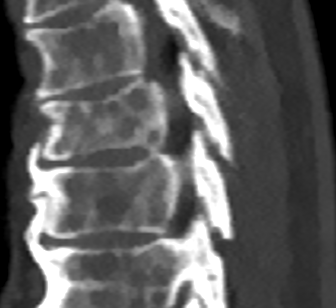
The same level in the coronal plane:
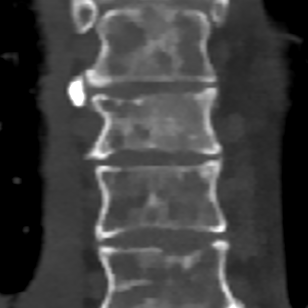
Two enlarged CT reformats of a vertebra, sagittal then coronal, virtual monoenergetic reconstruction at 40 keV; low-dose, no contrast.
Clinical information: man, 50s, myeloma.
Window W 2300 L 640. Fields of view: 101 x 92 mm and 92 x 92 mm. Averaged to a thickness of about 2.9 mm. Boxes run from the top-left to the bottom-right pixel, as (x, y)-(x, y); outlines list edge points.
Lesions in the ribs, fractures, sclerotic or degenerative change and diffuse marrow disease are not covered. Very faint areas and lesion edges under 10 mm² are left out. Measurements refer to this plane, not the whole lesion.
Thoracic spine.
Centered on T7. Also in view: T5, T6, T8 and T9.
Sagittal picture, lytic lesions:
| Finding | Size | Location |
|---|---|---|
| lytic lesion | 20 by 16 mm | (60, 21)-(124, 73) |
| lytic lesion | 10 by 5 mm | outline (73, 104) (79, 107) (84, 118) (92, 120) (94, 127) (86, 128) (71, 123) (68, 116) |
| lytic lesion | 5 by 4 mm | seen as 2 separate areas, of which the first was measured, (90, 101)-(104, 114) and (106, 101)-(120, 112) |
| lytic lesion | 7 by 4 mm | (119, 117)-(139, 137) |
| lytic lesion | 8 by 6 mm | (122, 89)-(146, 110) |
| lytic lesion | 16 by 10 mm | seen as 2 separate areas, of which the first was measured, (96, 173)-(130, 222) and (66, 206)-(88, 229) |
| lytic lesion | 12 by 8 mm | seen as 4 separate areas, of which the first was measured, (80, 253)-(118, 280), outline (154, 269) (170, 269) (171, 270) (171, 275) (167, 279) (168, 281) (168, 285) (166, 286) (159, 286) (155, 283) (155, 281) (152, 277) (147, 280) (140, 280) (139, 281) (139, 284) (140, 285) (139, 291) (142, 293) (143, 295) (143, 307) (129, 307) (131, 305) (131, 301) (132, 299) (136, 298) (140, 292) (135, 285) (134, 281) (131, 278) (132, 273) (135, 271) (142, 271) (146, 275) (149, 275) (152, 273) (152, 271), (90, 291)-(117, 307) and (153, 293)-(165, 307) |
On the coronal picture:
| Finding | Size | Location |
|---|---|---|
| lytic lesion | 17 by 10 mm | (106, 20)-(144, 75) |
| lytic lesion | 18 by 7 mm | seen as 2 separate areas, of which the first was measured, (178, 17)-(202, 75) and (153, 52)-(171, 69) |
| lytic lesion | 12 by 5 mm | (100, 100)-(137, 117) |
| lytic lesion | 4 by 3 mm | (112, 134)-(123, 147) |
| lytic lesion | 5 by 3 mm | (134, 124)-(148, 137) |
| lytic lesion | 20 by 15 mm | seen as 3 separate areas, of which the first was measured, (103, 172)-(155, 229), (173, 172)-(208, 193) and (169, 200)-(196, 218) |
| lytic lesion | partly visible | outline (209, 249) (215, 251) (213, 273) (225, 299) (222, 307) (210, 307) (207, 299) (201, 303) (195, 301) (187, 288) (176, 291) (178, 303) (161, 296) (145, 297) (130, 307) (111, 307) (116, 292) (151, 283) (144, 277) (121, 278) (112, 270) (113, 256) (129, 254) (144, 272) (148, 268) (176, 266) (188, 270) |
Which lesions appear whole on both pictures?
Sagittal (60, 21)-(124, 73) matches coronal (106, 20)-(144, 75); AP 19 mm, transverse 12 mm, craniocaudal 17 mm.
Sagittal (68, 104)-(95, 128) matches coronal (134, 124)-(148, 137); AP 8 mm, transverse 4 mm, craniocaudal 7 mm.